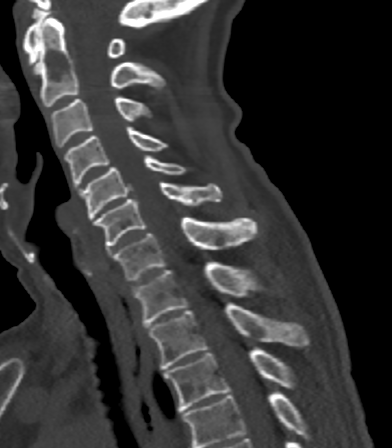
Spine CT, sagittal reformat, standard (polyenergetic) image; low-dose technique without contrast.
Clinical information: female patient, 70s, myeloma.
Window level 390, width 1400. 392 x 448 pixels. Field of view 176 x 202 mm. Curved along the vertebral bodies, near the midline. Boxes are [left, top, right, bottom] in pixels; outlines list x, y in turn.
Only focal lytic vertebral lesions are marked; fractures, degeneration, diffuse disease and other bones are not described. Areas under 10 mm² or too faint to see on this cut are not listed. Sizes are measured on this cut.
The image shows C1 to T5.
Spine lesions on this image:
15 by 10 mm osteolytic lesion, at [45, 50, 69, 81]; mean about 60 HU. 6 by 5 mm osteolytic lesion, at [121, 219, 131, 229]. Osteolytic lesion, 5 by 4 mm, at [155, 293, 164, 301]. Osteolytic lesion, 5 by 4 mm, at [166, 348, 174, 359]. Osteolytic lesion, 8 by 6 mm, at [181, 383, 193, 399]. 5 by 3 mm osteolytic lesion, at [199, 435, 209, 441].
Total: six osteolytic lesions. Largest: 15 by 10 mm.